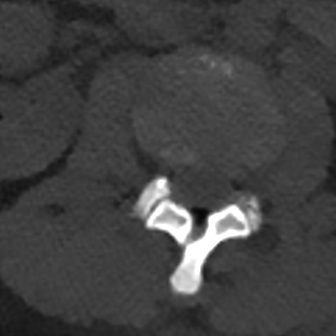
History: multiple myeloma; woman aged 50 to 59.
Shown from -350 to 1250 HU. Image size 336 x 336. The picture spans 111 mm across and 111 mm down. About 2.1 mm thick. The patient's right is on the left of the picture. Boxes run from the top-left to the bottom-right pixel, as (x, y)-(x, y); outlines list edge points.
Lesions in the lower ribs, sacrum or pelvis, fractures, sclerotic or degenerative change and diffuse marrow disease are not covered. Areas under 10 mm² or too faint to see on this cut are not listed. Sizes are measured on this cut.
Transverse CT image centered on the spine, monoenergetic 40 keV image; low-dose technique without contrast.
Region: lumbar spine.
The slice cuts parts of L2 and L3.
The vertebra's cross-section is at (147, 199)-(249, 293).
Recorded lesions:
No focal lytic lesion is marked on this image.